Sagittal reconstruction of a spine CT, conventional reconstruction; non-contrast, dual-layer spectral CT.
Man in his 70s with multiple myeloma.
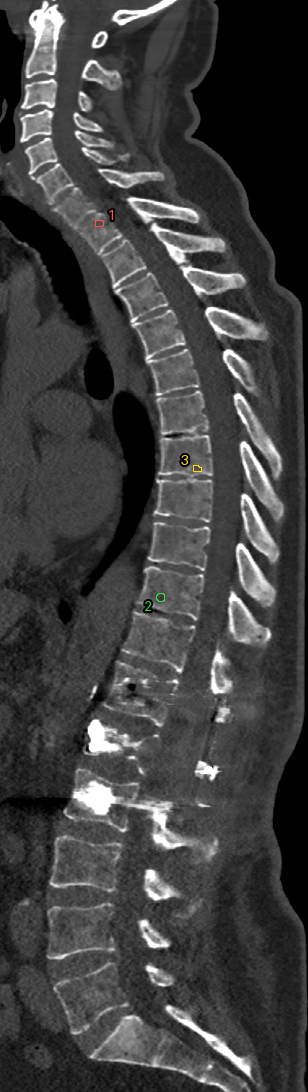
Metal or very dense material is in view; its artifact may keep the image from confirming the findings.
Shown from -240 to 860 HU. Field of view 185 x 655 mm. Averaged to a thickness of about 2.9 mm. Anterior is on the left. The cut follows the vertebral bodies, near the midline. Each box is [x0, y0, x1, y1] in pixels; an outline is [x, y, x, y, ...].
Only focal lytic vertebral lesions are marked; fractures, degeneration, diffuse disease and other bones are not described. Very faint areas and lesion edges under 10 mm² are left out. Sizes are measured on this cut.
Levels shown: C1 to L5.
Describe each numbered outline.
1. 4 x 3 mm osteolytic lesion, at [96, 221, 102, 225].
2. Osteolytic lesion, 4 x 4 mm, at [157, 594, 163, 600].
3. Osteolytic lesion, 5 x 3 mm, at [194, 466, 200, 470].